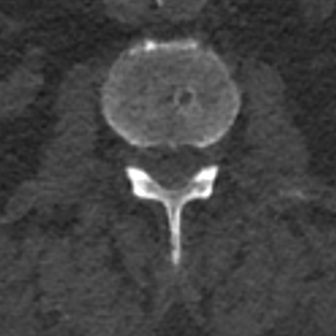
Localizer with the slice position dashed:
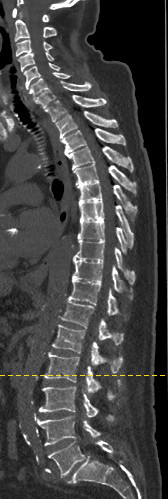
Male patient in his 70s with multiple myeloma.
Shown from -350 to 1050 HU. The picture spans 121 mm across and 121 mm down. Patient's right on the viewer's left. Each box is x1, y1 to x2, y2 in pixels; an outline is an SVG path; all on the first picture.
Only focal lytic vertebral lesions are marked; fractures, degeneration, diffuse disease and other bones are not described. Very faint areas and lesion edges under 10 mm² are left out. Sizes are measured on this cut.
Top picture: axial CT of the spine, zoomed in, conventional image; low-dose, no contrast.
Level: L2.
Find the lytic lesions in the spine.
[{"label": "lytic lesion", "size": "0.8 x 0.5 cm", "location": "x1=158 y1=85 x2=173 y2=103"}]